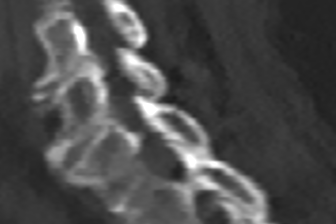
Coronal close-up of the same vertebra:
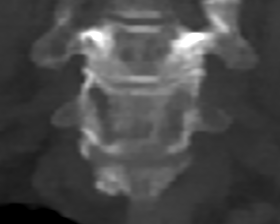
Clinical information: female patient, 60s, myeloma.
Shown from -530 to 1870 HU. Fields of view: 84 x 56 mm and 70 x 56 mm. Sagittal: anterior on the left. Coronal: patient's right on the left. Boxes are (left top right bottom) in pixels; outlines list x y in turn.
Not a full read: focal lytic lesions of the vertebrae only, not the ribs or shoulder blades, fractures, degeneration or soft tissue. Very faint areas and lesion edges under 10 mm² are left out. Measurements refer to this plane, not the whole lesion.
Two enlarged CT reformats of a vertebra, sagittal then coronal, 40 keV virtual monoenergetic image; non-contrast, dual-layer spectral CT.
Region: cervical and thoracic spine.
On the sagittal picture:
- 10 by 5 mm focal osteolytic lesion, at (71 82 92 123).
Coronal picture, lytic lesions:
14 by 4 mm focal osteolytic lesion, outline (91 88 101 88 107 98 111 109 111 129 116 136 111 141 104 138 96 103 89 95).
9 by 4 mm focal osteolytic lesion, at (161 108 182 140).
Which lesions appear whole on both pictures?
Sagittal (71 82 92 123) matches coronal (89 88 116 141); AP 5 mm, transverse 7 mm, craniocaudal 13 mm.